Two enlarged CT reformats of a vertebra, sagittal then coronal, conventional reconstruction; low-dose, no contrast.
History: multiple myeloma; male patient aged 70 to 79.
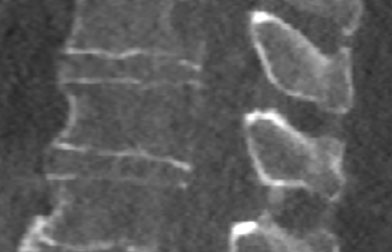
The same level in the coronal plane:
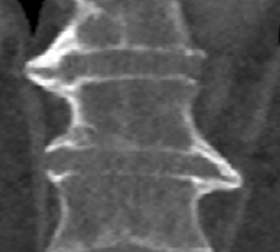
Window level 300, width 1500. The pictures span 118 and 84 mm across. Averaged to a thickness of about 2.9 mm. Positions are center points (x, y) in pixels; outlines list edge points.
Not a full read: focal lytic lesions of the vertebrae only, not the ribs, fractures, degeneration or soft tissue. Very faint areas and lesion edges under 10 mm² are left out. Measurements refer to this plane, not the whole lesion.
Region: thoracic spine.
Centered on T11. Also in view: T9, T10 and T12.
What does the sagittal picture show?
Focal lytic lesion, partly visible, at center (186, 22).
Focal lytic lesion, 23 by 11 mm, outline (73, 84) (100, 84) (101, 94) (113, 102) (111, 118) (116, 122) (114, 134) (119, 140) (116, 146) (111, 147) (103, 143) (99, 131) (82, 127) (82, 121) (94, 112) (88, 96) (76, 92).
Focal lytic lesion, 12 by 8 mm, at center (120, 221).
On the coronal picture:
Focal lytic lesion, 10 by 8 mm, at center (101, 31).
Focal lytic lesion, 21 by 15 mm, outline (134, 80) (144, 80) (146, 90) (156, 95) (160, 95) (169, 84) (180, 86) (155, 103) (155, 112) (164, 116) (165, 124) (174, 133) (173, 138) (164, 131) (157, 134) (148, 122) (138, 130) (131, 127) (133, 111) (130, 108) (130, 93) (136, 89).
Focal lytic lesion, 5 by 4 mm, at center (169, 221).
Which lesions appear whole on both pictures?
Sagittal center (95, 115) matches coronal center (155, 109); AP 14 mm, transverse 15 mm, craniocaudal 19 mm.